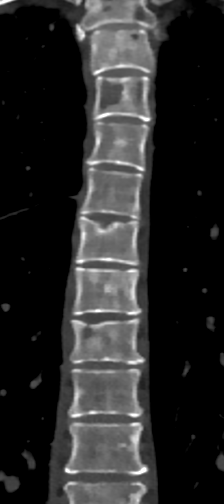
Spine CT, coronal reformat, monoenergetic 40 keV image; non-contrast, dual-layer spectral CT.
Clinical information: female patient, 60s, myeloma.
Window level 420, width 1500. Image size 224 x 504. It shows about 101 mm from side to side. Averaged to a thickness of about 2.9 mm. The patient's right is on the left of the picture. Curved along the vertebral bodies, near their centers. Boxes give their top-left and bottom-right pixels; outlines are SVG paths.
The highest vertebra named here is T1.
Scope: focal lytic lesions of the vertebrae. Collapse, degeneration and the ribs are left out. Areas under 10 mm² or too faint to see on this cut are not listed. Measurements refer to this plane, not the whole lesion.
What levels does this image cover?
The image shows T1 to T11.
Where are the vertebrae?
T1: x1=83 y1=0 x2=155 y2=29
T2: x1=90 y1=30 x2=154 y2=73
T3: x1=93 y1=77 x2=150 y2=121
T4: x1=87 y1=122 x2=148 y2=169
T5: x1=81 y1=168 x2=142 y2=217
T6: x1=76 y1=218 x2=138 y2=264
T7: x1=72 y1=268 x2=140 y2=314
T8: x1=70 y1=319 x2=142 y2=364
T9: x1=68 y1=369 x2=142 y2=416
T10: x1=63 y1=423 x2=147 y2=473
T11: x1=63 y1=482 x2=145 y2=503
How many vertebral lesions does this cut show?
Four focal lytic lesions.
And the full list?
Focal lytic lesion, 6 mm, at x1=135 y1=8 x2=145 y2=20.
Focal lytic lesion, 14 mm, at x1=100 y1=82 x2=121 y2=108.
Focal lytic lesion, 10 mm, at x1=135 y1=82 x2=142 y2=103.
Focal lytic lesion, 6 mm, at x1=83 y1=328 x2=92 y2=338.